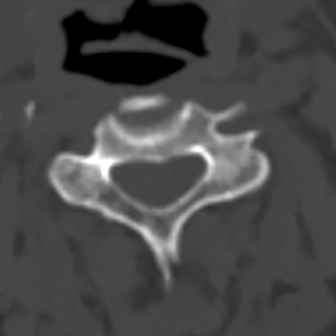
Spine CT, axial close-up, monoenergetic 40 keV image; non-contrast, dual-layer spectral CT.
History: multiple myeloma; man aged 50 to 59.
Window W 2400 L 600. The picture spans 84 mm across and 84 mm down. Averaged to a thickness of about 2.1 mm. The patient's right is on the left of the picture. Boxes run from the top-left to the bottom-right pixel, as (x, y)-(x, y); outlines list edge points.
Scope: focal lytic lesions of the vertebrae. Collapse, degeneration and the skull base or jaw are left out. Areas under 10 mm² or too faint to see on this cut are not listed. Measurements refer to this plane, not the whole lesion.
Cervical spine.
Vertebra: (49, 103)-(270, 280).
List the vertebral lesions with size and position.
No lytic lesion was outlined on this cut.